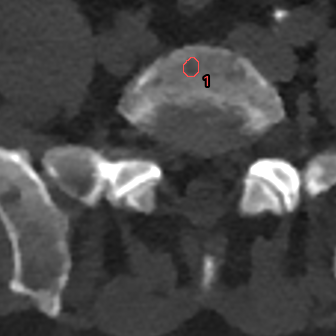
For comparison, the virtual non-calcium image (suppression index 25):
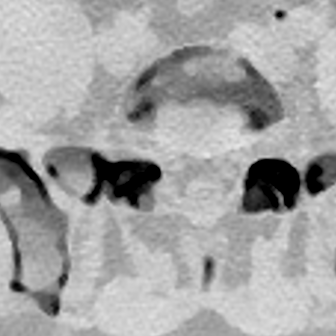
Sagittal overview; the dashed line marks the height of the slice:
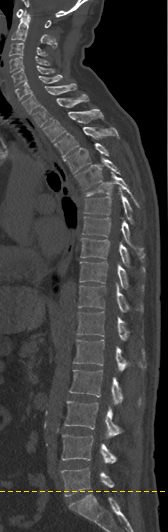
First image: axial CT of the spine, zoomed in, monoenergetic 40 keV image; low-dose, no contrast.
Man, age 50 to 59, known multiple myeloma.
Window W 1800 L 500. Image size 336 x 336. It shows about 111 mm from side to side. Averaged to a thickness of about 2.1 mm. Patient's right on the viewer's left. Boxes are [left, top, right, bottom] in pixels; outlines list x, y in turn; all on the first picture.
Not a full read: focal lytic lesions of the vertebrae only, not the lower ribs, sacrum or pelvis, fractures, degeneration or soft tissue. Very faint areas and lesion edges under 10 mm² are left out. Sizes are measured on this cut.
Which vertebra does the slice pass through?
This is L5.
L5 lies at [118, 46, 283, 214].
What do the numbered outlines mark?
1. 0.6 x 0.4 cm focal lytic lesion, at [184, 58, 197, 75].